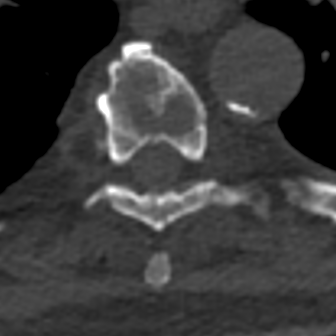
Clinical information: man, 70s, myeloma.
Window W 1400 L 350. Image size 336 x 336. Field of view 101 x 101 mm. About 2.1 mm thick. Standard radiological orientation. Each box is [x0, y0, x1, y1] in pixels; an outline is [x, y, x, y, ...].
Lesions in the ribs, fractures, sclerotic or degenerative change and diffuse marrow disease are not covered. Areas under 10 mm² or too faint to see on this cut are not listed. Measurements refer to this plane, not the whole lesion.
Axial CT slice, enlarged on the vertebra, conventional reconstruction; non-contrast, dual-layer spectral CT.
Thoracic spine.
Vertebra: [86, 42, 264, 230].
Lesions:
| Finding | Size | Location |
|---|---|---|
| focal osteolytic lesion | 25 mm, attenuation near 50 HU | outline [133, 72, 143, 78, 156, 76, 156, 90, 144, 96, 144, 102, 156, 117, 164, 112, 165, 105, 172, 98, 185, 98, 193, 110, 192, 129, 177, 136, 151, 129, 142, 132, 133, 123, 125, 104, 125, 97, 132, 88] |